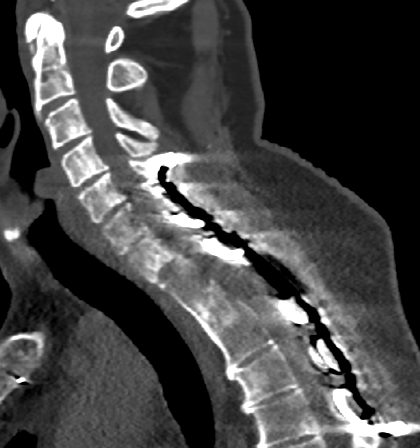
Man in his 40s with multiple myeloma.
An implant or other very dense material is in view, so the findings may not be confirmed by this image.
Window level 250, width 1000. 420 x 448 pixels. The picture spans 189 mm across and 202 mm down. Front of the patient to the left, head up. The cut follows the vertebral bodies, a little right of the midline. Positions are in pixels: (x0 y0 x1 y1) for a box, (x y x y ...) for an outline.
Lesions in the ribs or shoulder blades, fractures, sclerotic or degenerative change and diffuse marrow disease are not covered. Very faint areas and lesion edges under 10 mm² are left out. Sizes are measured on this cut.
Sagittal CT reformat of the spine, standard (polyenergetic) image; non-contrast, dual-layer spectral CT.
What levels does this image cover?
Levels shown: C1 to T6.
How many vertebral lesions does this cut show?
Two focal lytic lesions.
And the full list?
- Focal lytic lesion, 7 x 4 mm, at (41 71 52 81).
- Focal lytic lesion, 12 x 6 mm, at (269 405 293 418).